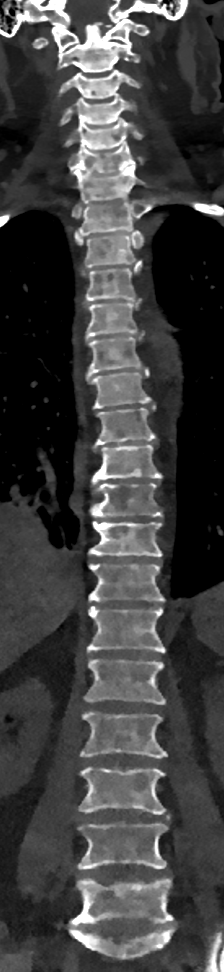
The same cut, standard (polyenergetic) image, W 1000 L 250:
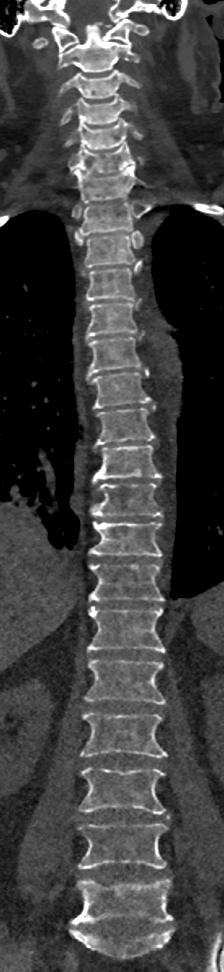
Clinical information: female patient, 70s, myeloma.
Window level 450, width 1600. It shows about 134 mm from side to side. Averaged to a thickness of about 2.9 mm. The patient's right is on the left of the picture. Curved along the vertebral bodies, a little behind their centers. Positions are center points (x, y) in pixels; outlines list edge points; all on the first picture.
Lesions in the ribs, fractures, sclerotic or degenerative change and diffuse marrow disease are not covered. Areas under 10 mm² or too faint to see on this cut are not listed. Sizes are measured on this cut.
Top picture: coronal reconstruction of a spine CT, virtual monoenergetic reconstruction at 40 keV; unenhanced low-dose dual-energy scan.
Vertebrae in view: C1 to L5.
Findings:
Osteolytic lesion, 0.5 x 0.3 cm, at center (116, 137).
Osteolytic lesion, 0.7 x 0.5 cm, at center (89, 162).
Osteolytic lesion, 0.7 x 0.5 cm, seen as 2 separate areas, of which the first was measured, center (99, 279) and center (110, 277).
Osteolytic lesion, 0.7 x 0.4 cm, at center (101, 356).
Osteolytic lesion, 0.5 x 0.3 cm, at center (127, 352).
Osteolytic lesion, 0.6 x 0.5 cm, at center (120, 433).
Osteolytic lesion, 1.5 x 1.2 cm, at center (120, 497).
Osteolytic lesion, 1.2 x 0.7 cm, at center (145, 532).
Osteolytic lesion, 0.7 x 0.4 cm, at center (115, 577).
Osteolytic lesion, 0.8 x 0.5 cm, at center (107, 895).